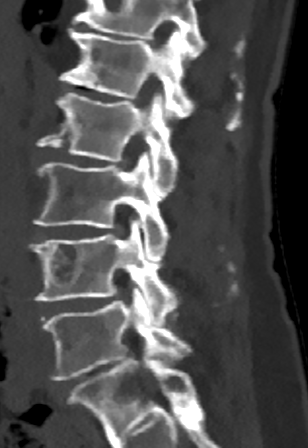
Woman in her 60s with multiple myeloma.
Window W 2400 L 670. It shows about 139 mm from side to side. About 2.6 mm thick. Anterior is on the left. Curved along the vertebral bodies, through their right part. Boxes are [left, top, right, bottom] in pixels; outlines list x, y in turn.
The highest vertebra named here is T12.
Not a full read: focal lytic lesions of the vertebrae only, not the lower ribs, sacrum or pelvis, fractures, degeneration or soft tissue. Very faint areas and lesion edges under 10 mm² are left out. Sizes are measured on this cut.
Sagittal reconstruction of a spine CT, monoenergetic 40 keV image; non-contrast, dual-layer spectral CT.
The image shows T12 to L5.
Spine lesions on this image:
| Finding | Size | Location |
|---|---|---|
| osteolytic lesion | partly shown | [105, 0, 120, 12] |
| osteolytic lesion | 8 by 4 mm | [61, 186, 73, 200] |
| osteolytic lesion | 10 by 7 mm | in 2 parts (size of the first), [54, 245, 75, 259] and [55, 265, 71, 281] |